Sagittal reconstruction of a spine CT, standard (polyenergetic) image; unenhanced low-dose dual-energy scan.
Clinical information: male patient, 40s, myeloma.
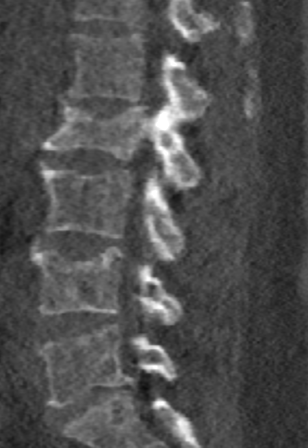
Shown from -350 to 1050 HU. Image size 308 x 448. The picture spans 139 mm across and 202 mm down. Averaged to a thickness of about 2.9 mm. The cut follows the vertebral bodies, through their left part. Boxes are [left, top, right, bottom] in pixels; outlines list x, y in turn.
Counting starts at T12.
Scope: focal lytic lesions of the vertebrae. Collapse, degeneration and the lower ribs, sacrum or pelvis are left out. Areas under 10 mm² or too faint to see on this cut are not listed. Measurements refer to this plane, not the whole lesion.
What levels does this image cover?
Levels shown: T12 to L5.
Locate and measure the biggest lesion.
22 x 19 mm focal lytic lesion, outline [88, 181, 102, 181, 96, 184, 96, 188, 100, 190, 104, 197, 97, 200, 88, 199, 85, 207, 88, 210, 88, 218, 86, 221, 78, 223, 72, 214, 66, 210, 65, 206, 67, 204, 58, 192, 62, 189, 63, 183, 69, 183, 68, 185, 72, 190, 79, 191].
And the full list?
- 7 x 3 mm focal lytic lesion, at [107, 80, 115, 92].
- 22 x 19 mm focal lytic lesion, outline [88, 181, 102, 181, 96, 184, 96, 188, 100, 190, 104, 197, 97, 200, 88, 199, 85, 207, 88, 210, 88, 218, 86, 221, 78, 223, 72, 214, 66, 210, 65, 206, 67, 204, 58, 192, 62, 189, 63, 183, 69, 183, 68, 185, 72, 190, 79, 191].
- 10 x 6 mm focal lytic lesion, at [81, 282, 96, 301].
- 8 x 3 mm focal lytic lesion, at [115, 257, 124, 271].
- 7 x 5 mm focal lytic lesion, in 2 parts (size of the first), [73, 350, 83, 364] and [53, 354, 63, 366].
- 7 x 5 mm focal lytic lesion, at [101, 363, 115, 374].